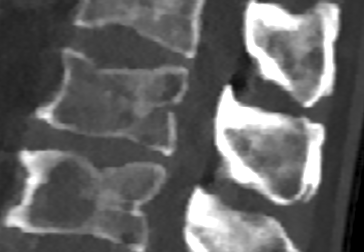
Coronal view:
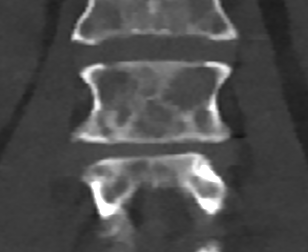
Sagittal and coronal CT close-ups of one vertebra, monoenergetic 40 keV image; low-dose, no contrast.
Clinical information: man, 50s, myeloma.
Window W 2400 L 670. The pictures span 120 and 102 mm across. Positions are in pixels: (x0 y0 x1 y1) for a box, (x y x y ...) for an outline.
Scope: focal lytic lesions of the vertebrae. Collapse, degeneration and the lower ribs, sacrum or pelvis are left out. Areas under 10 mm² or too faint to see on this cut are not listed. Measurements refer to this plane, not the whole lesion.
The pictures show the lumbar spine.
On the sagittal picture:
Focal lytic lesion, 6 x 4 mm, at (307 53 320 68). Focal lytic lesion, 11 x 7 mm, seen as 3 separate areas, of which the first was measured, (58 102 89 122), (111 82 132 100) and (72 67 96 80). 5 x 3 mm focal lytic lesion, at (119 113 131 122). 16 x 9 mm focal lytic lesion, seen as 2 separate areas, of which the first was measured, (140 105 171 144) and (158 74 179 101). Focal lytic lesion, 23 x 19 mm, seen as 2 separate areas, of which the first was measured, outline (65 160 72 160 78 166 81 173 79 177 86 184 78 192 78 198 91 200 92 211 81 222 56 222 48 217 31 217 45 208 32 205 40 203 46 197 37 193 37 190 50 181 47 177 50 170) and outline (149 180 153 181 153 185 146 191 133 193 138 197 137 199 127 199 121 194 123 186 141 185).
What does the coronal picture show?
Focal lytic lesion, 11 x 6 mm, at (95 1 122 28). Partly visible focal lytic lesion, at (187 0 212 15). 5 x 4 mm focal lytic lesion, at (213 18 224 33). 22 x 16 mm focal lytic lesion, seen as 2 separate areas, of which the first was measured, (164 67 214 131) and (97 70 131 122). 13 x 12 mm focal lytic lesion, at (135 100 175 137). Focal lytic lesion, 6 x 3 mm, at (111 180 127 191). Focal lytic lesion, 5 x 3 mm, at (130 162 145 170).